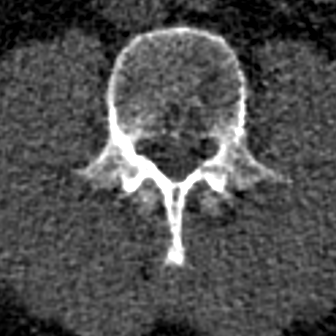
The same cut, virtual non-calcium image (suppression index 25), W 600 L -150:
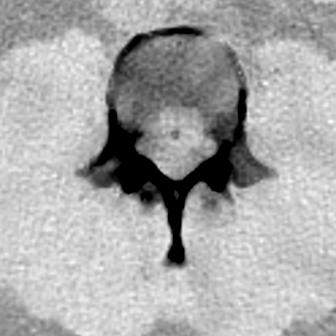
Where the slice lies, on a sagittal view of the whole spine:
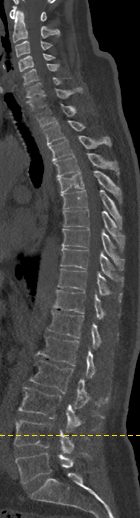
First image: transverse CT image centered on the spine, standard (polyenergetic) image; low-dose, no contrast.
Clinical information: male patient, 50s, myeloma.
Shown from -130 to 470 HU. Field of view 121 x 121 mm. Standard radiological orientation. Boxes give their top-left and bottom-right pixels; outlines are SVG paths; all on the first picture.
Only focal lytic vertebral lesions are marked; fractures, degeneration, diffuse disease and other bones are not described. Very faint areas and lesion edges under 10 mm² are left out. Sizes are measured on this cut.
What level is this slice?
The slice passes through L4.
L4 lies at x1=79 y1=25 x2=283 y2=263.
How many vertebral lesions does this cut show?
No lytic lesion is recorded on this cut.